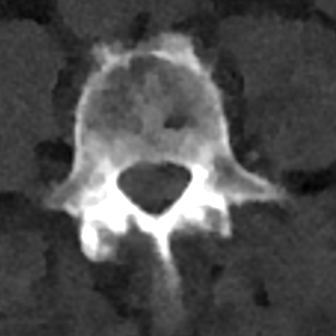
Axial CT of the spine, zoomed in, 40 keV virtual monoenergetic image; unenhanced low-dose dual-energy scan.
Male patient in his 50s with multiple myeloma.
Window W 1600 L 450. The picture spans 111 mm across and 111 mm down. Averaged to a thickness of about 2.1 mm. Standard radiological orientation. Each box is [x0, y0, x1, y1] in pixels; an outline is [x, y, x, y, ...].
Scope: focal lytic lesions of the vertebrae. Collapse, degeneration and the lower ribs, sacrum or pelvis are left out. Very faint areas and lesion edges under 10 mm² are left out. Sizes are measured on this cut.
The slice lies in the lumbar spine.
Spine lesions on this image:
[{"label": "osteolytic lesion", "size": "25 x 12 mm", "location": "outline [136, 57, 155, 57, 157, 64, 154, 71, 148, 71, 145, 74, 145, 79, 141, 83, 126, 84, 128, 91, 126, 97, 132, 101, 132, 104, 124, 118, 117, 118, 112, 113, 103, 110, 105, 97, 102, 91, 115, 88, 114, 83, 108, 82, 108, 76, 115, 69, 128, 68]"},
{"label": "osteolytic lesion", "size": "10 x 6 mm", "location": "[164, 111, 195, 129]"}]